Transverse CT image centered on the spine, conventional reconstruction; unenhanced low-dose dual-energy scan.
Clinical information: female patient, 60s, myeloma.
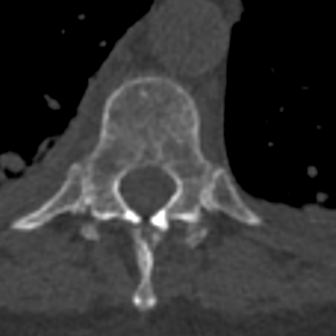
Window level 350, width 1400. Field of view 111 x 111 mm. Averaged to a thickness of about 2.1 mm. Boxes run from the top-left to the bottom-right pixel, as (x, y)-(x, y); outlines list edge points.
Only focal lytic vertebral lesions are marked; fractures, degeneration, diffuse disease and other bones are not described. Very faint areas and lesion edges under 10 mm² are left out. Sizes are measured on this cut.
The slice lies in the thoracic spine.
The vertebra's cross-section is at (82, 76)-(208, 244).
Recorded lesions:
| Finding | Size | Location |
|---|---|---|
| lytic lesion | 0.5 x 0.3 cm | (103, 154)-(113, 168) |